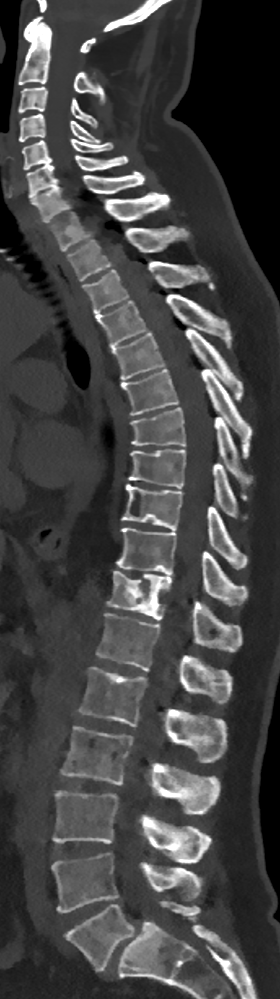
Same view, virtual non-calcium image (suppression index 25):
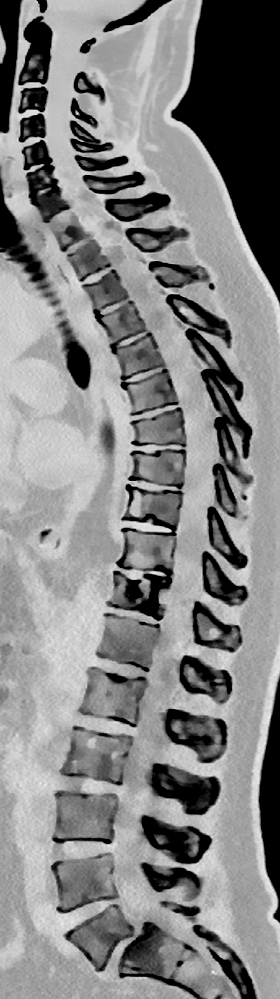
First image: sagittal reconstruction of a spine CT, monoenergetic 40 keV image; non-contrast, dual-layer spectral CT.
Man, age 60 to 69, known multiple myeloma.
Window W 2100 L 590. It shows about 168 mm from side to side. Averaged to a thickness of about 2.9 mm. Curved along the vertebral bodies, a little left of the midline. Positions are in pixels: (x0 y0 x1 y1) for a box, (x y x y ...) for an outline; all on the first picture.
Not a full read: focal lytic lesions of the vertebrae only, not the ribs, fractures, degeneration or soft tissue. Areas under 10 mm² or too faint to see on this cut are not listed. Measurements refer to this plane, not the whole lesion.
Vertebrae in view: C1 to L5.
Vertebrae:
C1: (24 17 94 52)
C2: (19 23 104 104)
C3: (19 86 96 126)
C4: (19 114 99 142)
C5: (22 139 112 169)
C6: (26 156 127 197)
C7: (31 172 143 222)
T1: (51 193 169 250)
T2: (68 228 188 280)
T3: (83 262 213 312)
T4: (96 294 229 347)
T5: (112 329 242 399)
T6: (121 369 251 456)
T7: (131 408 249 487)
T8: (130 450 238 516)
T9: (122 485 246 568)
T10: (117 528 246 605)
T11: (107 571 241 651)
T12: (96 613 231 703)
L1: (79 667 226 761)
L2: (61 726 220 813)
L3: (53 791 211 863)
L4: (51 853 200 911)
L5: (66 905 133 970)
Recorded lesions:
14 mm lytic lesion, at (130 492 140 515). Lytic lesion, 12 mm, at (139 580 150 598). Lytic lesion, 5 mm, at (159 597 165 602).
Total: three lytic lesions. The largest measures 14 mm.